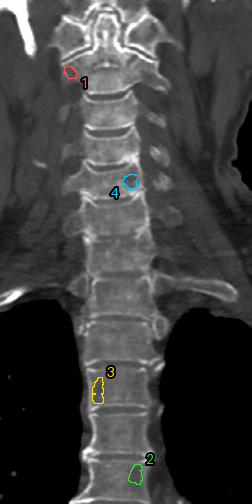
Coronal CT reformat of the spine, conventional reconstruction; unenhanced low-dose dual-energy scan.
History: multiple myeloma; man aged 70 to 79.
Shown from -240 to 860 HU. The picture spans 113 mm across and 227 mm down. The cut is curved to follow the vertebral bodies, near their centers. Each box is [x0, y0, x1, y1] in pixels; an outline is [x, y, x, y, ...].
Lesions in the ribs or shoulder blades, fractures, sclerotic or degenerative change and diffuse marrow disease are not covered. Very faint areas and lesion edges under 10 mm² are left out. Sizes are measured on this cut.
Levels shown: C1 to T5.
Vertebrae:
C1: [52, 12, 172, 59]; C2: [60, 14, 168, 95]; C3: [60, 91, 164, 129]; C4: [62, 126, 168, 165]; C5: [62, 159, 172, 199]; C6: [62, 191, 176, 237]; C7: [82, 228, 170, 275]; T1: [83, 275, 156, 317]; T2: [82, 321, 156, 364]; T3: [85, 368, 152, 409]; T4: [83, 413, 154, 456]; T5: [71, 457, 150, 503]
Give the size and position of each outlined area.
1. 0.6 x 0.4 cm lytic lesion, at [65, 67, 75, 77].
2. 0.8 x 0.6 cm lytic lesion, at [129, 465, 141, 483].
3. 1.1 x 0.4 cm lytic lesion, at [93, 378, 102, 402].
4. 0.7 x 0.6 cm lytic lesion, at [123, 175, 136, 187].